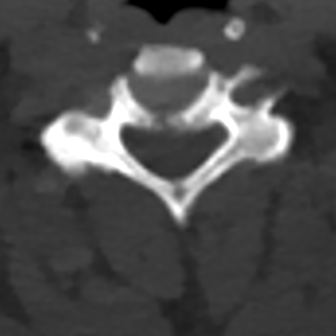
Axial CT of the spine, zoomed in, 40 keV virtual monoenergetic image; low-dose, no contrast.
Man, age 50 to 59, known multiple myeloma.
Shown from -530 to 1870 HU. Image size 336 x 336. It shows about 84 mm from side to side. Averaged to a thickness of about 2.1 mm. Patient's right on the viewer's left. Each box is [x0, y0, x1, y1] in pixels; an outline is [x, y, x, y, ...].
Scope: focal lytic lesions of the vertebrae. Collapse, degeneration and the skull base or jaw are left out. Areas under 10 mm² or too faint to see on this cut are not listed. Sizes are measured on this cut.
Cervical spine.
Vertebra: [41, 68, 290, 219].
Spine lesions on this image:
No focal lytic lesion is marked on this image.